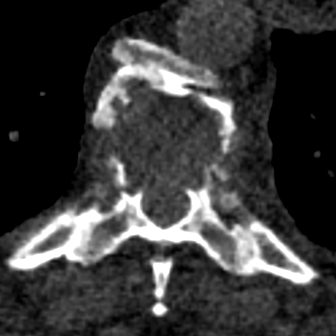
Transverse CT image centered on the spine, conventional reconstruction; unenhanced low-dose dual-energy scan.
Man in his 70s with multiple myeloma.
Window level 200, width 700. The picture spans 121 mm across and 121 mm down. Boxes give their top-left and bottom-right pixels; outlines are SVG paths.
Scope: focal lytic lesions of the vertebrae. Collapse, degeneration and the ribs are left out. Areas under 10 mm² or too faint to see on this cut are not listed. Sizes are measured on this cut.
Thoracic spine.
Levels in the slice: T9, T10 and T11.
Findings:
Lytic lesion, 46 x 39 mm, outline M132 78L146 83L148 99L158 91L189 97L219 121L220 154L204 165L197 188L157 172L152 182L132 193L126 190V166L115 151L118 112L112 101L129 103Z.